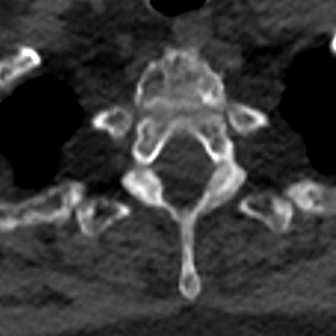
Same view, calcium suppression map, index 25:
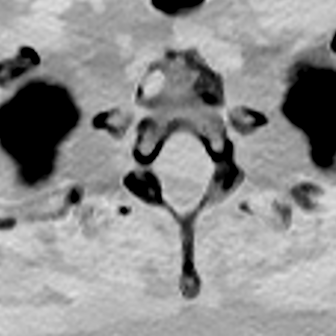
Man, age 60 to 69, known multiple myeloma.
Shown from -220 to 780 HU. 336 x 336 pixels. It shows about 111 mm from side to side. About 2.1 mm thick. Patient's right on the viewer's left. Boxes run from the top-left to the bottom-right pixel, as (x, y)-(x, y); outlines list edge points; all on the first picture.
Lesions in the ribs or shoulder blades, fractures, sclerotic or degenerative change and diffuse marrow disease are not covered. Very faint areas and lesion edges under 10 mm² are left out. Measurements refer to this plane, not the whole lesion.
Top picture: axial CT of the spine, zoomed in, conventional image; low-dose, no contrast.
Region: thoracic spine.
The slice cuts parts of T1, T2 and T3.
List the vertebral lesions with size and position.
- Focal lytic lesion, 10 x 6 mm, outline (159, 71) (163, 74) (162, 86) (153, 96) (145, 96) (141, 83) (151, 73).